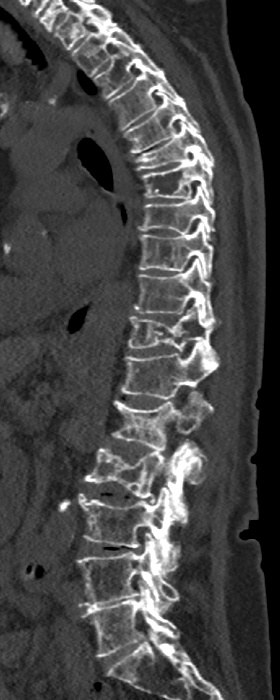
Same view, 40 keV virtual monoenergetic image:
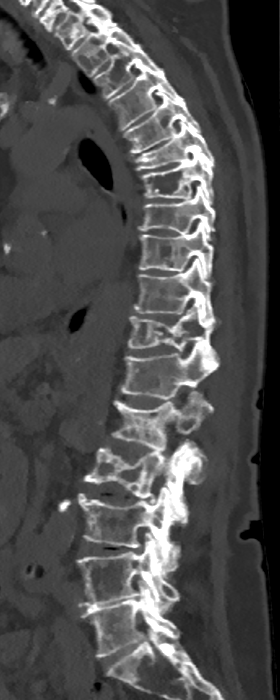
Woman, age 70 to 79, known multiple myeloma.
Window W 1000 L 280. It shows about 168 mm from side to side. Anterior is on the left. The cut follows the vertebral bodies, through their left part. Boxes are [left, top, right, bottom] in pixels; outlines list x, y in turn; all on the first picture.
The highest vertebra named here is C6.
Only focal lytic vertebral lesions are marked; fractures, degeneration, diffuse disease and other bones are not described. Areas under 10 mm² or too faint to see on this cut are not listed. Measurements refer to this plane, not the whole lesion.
Top picture: spine CT, sagittal reformat, standard (polyenergetic) image; low-dose technique without contrast.
The image shows C6 to L5.
Levels:
C6: [19, 0, 48, 16]
C7: [40, 0, 92, 30]
T1: [54, 0, 115, 49]
T2: [72, 21, 135, 75]
T3: [93, 44, 158, 98]
T4: [109, 67, 179, 129]
T5: [126, 93, 199, 153]
T6: [138, 122, 213, 168]
T7: [142, 153, 213, 200]
T8: [139, 187, 214, 237]
T9: [139, 223, 213, 277]
T10: [136, 259, 213, 322]
T11: [129, 304, 215, 354]
T12: [121, 346, 218, 398]
L1: [113, 392, 213, 482]
L2: [85, 443, 198, 522]
L3: [79, 488, 179, 575]
L4: [79, 534, 179, 612]
L5: [83, 587, 179, 657]
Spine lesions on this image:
1.2 x 0.5 cm lytic lesion, in 2 parts (size of the first), [79, 56, 95, 69] and [97, 50, 105, 58]; about 30 HU inside.
0.6 x 0.3 cm lytic lesion, at [91, 39, 101, 44].
1.7 x 0.9 cm lytic lesion, outline [121, 57, 126, 57, 129, 60, 123, 67, 123, 75, 120, 77, 118, 82, 116, 82, 111, 80, 108, 75, 113, 68, 115, 61]; about 10 HU inside.
0.8 x 0.5 cm lytic lesion, at [160, 116, 170, 127].
2.1 x 1.3 cm lytic lesion, at [148, 172, 182, 193]; about 20 HU inside.
1.5 x 1.0 cm lytic lesion, at [152, 208, 174, 224]; about 50 HU inside.
0.9 x 0.5 cm lytic lesion, at [178, 217, 187, 230].
1.5 x 0.7 cm lytic lesion, at [160, 245, 172, 267]; about 20 HU inside.
0.5 x 0.4 cm lytic lesion, at [181, 247, 188, 255].
1.2 x 0.6 cm lytic lesion, in 3 parts (size of the first), [136, 322, 146, 342], [157, 327, 171, 338] and [175, 337, 181, 343]; about 40 HU inside.
0.5 x 0.4 cm lytic lesion, at [139, 367, 146, 374].
0.6 x 0.3 cm lytic lesion, at [183, 422, 192, 428].
1.4 x 0.7 cm lytic lesion, in 2 parts (size of the first), [121, 468, 141, 480] and [98, 463, 113, 475]; about 40 HU inside.
2.6 x 1.2 cm lytic lesion, outline [130, 509, 139, 510, 135, 515, 135, 522, 131, 525, 130, 528, 126, 530, 120, 527, 118, 523, 115, 524, 112, 530, 108, 524, 101, 525, 98, 521, 98, 518, 100, 517, 103, 517, 105, 520, 114, 517, 118, 521, 120, 521, 124, 518, 128, 510]; about 10 HU inside.
2.6 x 2.0 cm lytic lesion, outline [110, 560, 113, 560, 115, 563, 118, 562, 122, 566, 123, 577, 120, 581, 122, 587, 118, 594, 109, 594, 107, 599, 97, 599, 97, 595, 93, 590, 90, 570, 93, 566, 103, 568, 108, 565]; about 20 HU inside.
0.6 x 0.3 cm lytic lesion, at [132, 562, 142, 566].
0.6 x 0.3 cm lytic lesion, at [165, 588, 172, 595].